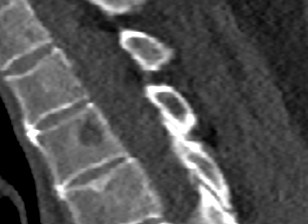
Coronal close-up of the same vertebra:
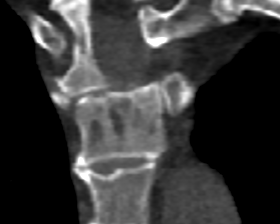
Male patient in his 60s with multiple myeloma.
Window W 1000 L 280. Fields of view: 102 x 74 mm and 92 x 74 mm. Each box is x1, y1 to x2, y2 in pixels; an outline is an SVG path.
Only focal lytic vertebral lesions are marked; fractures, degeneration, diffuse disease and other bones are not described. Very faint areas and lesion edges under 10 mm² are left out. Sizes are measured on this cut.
Two enlarged CT reformats of a vertebra, sagittal then coronal, standard (polyenergetic) image; low-dose, no contrast.
Thoracic spine.
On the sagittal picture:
9 x 8 mm focal lytic lesion, at x1=78 y1=120 x2=101 y2=144.
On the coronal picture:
9 x 4 mm focal lytic lesion, at x1=90 y1=120 x2=101 y2=146. 9 x 4 mm focal lytic lesion, at x1=108 y1=109 x2=124 y2=135.
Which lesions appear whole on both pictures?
Sagittal x1=78 y1=120 x2=101 y2=144 matches coronal x1=108 y1=109 x2=124 y2=135.